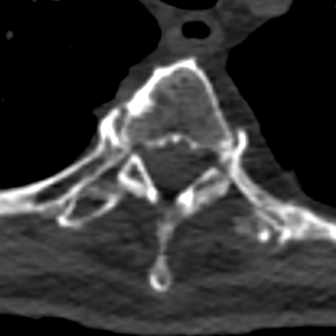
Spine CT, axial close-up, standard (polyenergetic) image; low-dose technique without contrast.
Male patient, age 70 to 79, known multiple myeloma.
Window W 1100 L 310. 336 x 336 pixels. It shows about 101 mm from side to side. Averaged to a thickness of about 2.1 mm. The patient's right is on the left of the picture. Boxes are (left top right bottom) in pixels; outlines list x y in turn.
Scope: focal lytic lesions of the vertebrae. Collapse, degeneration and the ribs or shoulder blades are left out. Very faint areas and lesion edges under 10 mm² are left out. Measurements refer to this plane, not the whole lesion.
Region: thoracic spine.
Findings:
No focal lytic lesion is marked on this image.